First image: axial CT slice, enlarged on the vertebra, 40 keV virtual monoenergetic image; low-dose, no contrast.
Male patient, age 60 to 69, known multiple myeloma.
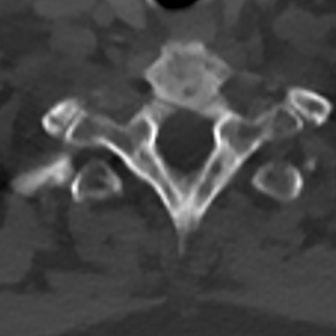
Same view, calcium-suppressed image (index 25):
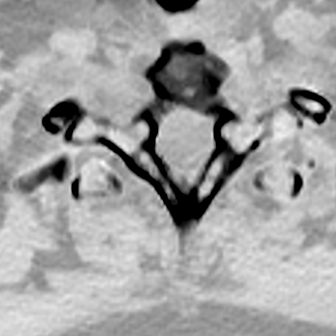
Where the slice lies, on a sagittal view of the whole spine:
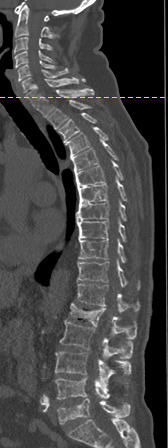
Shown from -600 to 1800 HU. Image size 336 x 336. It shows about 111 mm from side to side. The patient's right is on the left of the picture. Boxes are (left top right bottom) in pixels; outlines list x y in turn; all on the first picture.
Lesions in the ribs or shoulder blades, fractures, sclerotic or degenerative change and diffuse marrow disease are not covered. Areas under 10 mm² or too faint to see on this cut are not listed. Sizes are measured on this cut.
Levels in the slice: C7, T1 and T2.
Recorded lesions:
No lytic lesion was outlined on this cut.